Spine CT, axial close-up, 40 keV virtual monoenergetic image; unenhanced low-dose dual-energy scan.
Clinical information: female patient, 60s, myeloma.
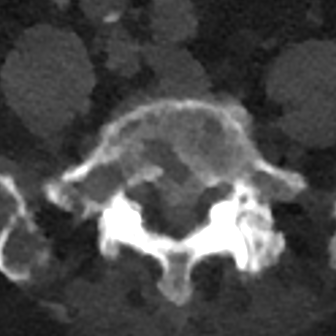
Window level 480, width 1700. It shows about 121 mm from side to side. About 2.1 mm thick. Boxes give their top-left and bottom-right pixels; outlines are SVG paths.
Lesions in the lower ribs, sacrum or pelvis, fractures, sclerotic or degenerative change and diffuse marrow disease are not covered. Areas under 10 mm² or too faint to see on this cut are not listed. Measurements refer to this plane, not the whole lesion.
Region: lumbar spine.
Vertebra: x1=49 y1=100 x2=303 y2=302.
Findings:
Osteolytic lesion, 2.2 x 1.1 cm, in 2 parts (size of the first), outline M146 138H159L168 141L176 159L189 167L191 175L180 184L171 178H164L165 171L141 155L146 150L144 145Z and outline M109 166H115L124 179L112 186L96 179L94 181L95 186H91L80 195L79 200L83 209L75 208L73 206L75 202L71 199L75 191L72 189L65 192L64 189L71 182L86 181L90 174L100 167L107 168Z. Osteolytic lesion, 0.6 x 0.2 cm, at x1=123 y1=122 x2=137 y2=132. 0.9 x 0.6 cm osteolytic lesion, at x1=203 y1=119 x2=221 y2=143.
Summary: three osteolytic lesions. Largest: 2.2 x 1.1 cm.